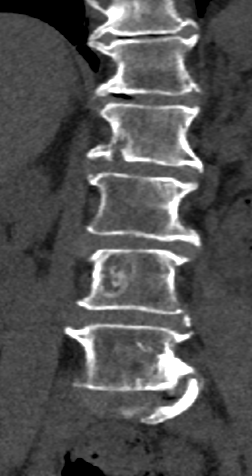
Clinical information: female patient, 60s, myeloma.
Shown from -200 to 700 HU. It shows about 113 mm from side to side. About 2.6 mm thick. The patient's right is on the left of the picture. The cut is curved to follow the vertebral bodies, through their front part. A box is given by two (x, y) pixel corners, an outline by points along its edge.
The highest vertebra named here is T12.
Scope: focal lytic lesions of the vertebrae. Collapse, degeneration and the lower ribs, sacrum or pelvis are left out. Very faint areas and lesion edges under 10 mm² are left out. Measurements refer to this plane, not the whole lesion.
Spine CT, coronal reformat, standard (polyenergetic) image; non-contrast, dual-layer spectral CT.
Levels shown: T12 to L5.
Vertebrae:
T12: (87, 0)-(194, 39); L1: (89, 36)-(199, 95); L2: (87, 103)-(201, 169); L3: (87, 173)-(199, 245); L4: (77, 250)-(187, 313); L5: (64, 324)-(193, 389)
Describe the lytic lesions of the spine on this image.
| Label | Size on this cut | Position |
|---|---|---|
| focal lytic lesion | partly visible | (97, 0)-(111, 8) |
| focal lytic lesion | 17 x 8 mm, mean about 70 HU | outline (111, 255) (120, 257) (121, 261) (118, 264) (118, 270) (115, 265) (111, 265) (107, 270) (110, 284) (117, 289) (106, 291) (103, 285) (106, 277) (105, 262) |
| focal lytic lesion | 10 x 6 mm | (97, 333)-(113, 347) |
| focal lytic lesion | 8 x 5 mm | (132, 361)-(148, 371) |